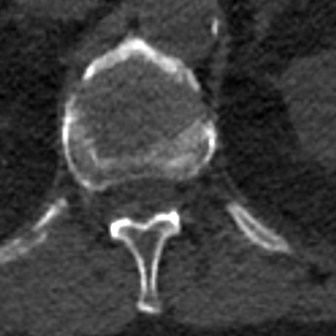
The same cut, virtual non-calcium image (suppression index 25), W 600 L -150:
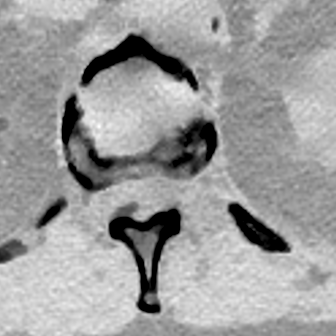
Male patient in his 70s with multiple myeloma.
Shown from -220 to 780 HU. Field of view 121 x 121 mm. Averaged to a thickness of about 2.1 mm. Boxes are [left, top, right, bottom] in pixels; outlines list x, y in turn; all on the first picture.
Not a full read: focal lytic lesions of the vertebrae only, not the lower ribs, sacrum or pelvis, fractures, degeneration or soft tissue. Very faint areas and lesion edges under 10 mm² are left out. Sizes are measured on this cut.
Top picture: axial CT of the spine, zoomed in, standard (polyenergetic) image; unenhanced low-dose dual-energy scan.
The slice lies in the thoracic spine.
Vertebra: [60, 41, 216, 312].
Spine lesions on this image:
No lytic lesion was outlined on this cut.